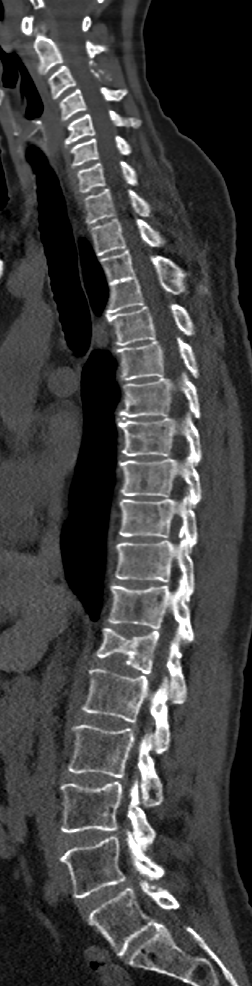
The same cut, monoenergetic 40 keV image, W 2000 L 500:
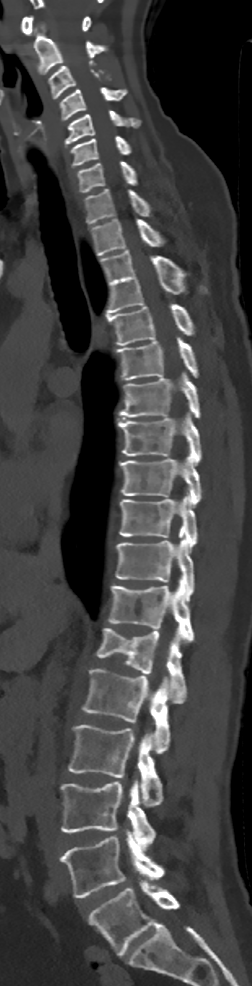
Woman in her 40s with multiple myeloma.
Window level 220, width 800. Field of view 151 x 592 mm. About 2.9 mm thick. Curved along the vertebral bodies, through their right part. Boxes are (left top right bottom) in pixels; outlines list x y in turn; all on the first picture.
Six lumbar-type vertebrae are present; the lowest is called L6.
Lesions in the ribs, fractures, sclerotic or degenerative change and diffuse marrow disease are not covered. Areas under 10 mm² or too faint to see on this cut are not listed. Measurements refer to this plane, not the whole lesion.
Top picture: sagittal CT reformat of the spine, standard (polyenergetic) image; unenhanced low-dose dual-energy scan.
The image shows C1 to L6.
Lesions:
- 0.5 x 0.4 cm focal osteolytic lesion, at (53 77 60 84).
- 0.5 x 0.4 cm focal osteolytic lesion, at (135 350 142 356).
- 0.4 x 0.3 cm focal osteolytic lesion, at (130 406 135 411).
- 0.8 x 0.6 cm focal osteolytic lesion, at (132 439 142 450).
- 0.6 x 0.4 cm focal osteolytic lesion, at (151 443 158 451).
- 0.9 x 0.5 cm focal osteolytic lesion, at (140 475 147 489).
- 0.7 x 0.4 cm focal osteolytic lesion, at (153 512 159 522).
- 1.2 x 0.6 cm focal osteolytic lesion, at (133 597 142 617).